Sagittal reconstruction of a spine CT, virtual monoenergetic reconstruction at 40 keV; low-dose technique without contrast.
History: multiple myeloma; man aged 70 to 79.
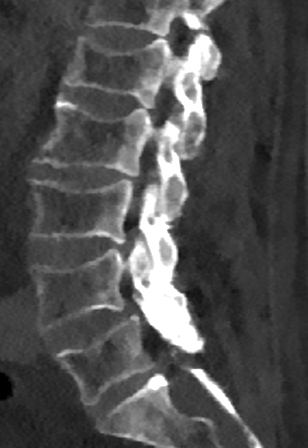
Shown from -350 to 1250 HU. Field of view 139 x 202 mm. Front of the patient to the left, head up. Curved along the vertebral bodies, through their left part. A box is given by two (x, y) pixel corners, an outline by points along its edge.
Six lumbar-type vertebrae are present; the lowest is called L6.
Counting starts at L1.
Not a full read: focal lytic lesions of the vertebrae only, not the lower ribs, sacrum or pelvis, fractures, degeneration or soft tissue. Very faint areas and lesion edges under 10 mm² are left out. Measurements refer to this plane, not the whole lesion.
Vertebrae in view: L1 to L6.
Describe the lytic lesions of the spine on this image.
Focal osteolytic lesion, partly visible, at (119, 0)-(146, 24).
Focal osteolytic lesion, 7 by 5 mm, at (124, 57)-(138, 67).
Focal osteolytic lesion, 18 by 11 mm, at (84, 121)-(121, 145).
Focal osteolytic lesion, 27 by 14 mm, outline (53, 189) (59, 193) (64, 193) (66, 197) (77, 196) (78, 204) (82, 205) (82, 209) (85, 211) (90, 210) (93, 213) (92, 219) (88, 221) (89, 228) (85, 227) (83, 221) (84, 212) (80, 213) (80, 224) (82, 227) (76, 227) (71, 230) (66, 224) (61, 223) (62, 214) (57, 208) (53, 210) (50, 204) (45, 203) (42, 193) (43, 191) (50, 192).
Focal osteolytic lesion, 9 by 6 mm, at (70, 358)-(86, 371).
Focal osteolytic lesion, 6 by 4 mm, at (104, 341)-(115, 350).